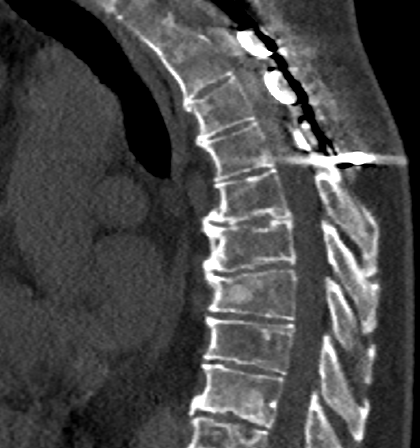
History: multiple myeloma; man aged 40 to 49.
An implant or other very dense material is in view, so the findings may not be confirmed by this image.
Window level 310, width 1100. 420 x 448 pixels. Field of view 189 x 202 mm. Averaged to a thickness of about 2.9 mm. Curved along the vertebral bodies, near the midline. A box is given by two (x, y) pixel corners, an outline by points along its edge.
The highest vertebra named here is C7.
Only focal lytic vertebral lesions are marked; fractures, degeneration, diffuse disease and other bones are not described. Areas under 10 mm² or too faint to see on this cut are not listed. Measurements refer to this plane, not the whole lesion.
Sagittal reconstruction of a spine CT, conventional image; unenhanced low-dose dual-energy scan.
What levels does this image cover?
The image shows C7 to T11.
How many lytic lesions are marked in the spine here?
One focal lytic lesion.
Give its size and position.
Focal lytic lesion, partly visible, at (200, 435)-(224, 447).